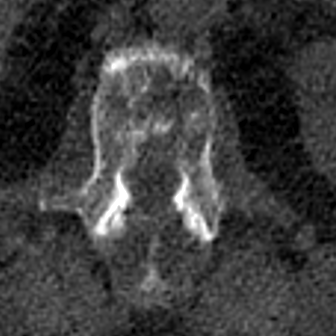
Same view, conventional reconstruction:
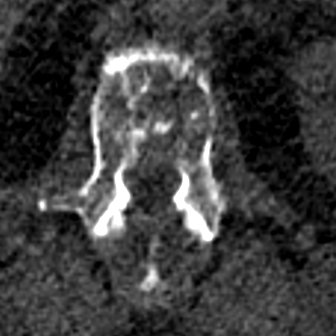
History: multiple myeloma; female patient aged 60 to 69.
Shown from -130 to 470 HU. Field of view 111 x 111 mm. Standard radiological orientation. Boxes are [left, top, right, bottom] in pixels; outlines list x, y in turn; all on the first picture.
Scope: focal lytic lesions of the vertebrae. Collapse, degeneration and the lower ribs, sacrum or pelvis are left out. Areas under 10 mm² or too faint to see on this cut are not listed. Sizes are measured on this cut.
First image: transverse CT image centered on the spine, 120 keV virtual monoenergetic image; unenhanced low-dose dual-energy scan.
Thoracic and lumbar spine.
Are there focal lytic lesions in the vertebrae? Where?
Focal lytic lesion, 31 mm, seen as 3 separate areas, of which the first was measured, outline [183, 78, 195, 81, 201, 89, 211, 132, 194, 160, 188, 157, 188, 144, 183, 136, 176, 141, 176, 156, 172, 162, 144, 160, 138, 147, 148, 134, 167, 133, 173, 120, 151, 113, 136, 124, 135, 112, 151, 93, 169, 92], [103, 84, 131, 126] and [103, 138, 122, 171].
Total: one focal lytic lesion.